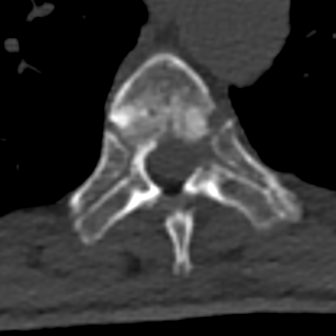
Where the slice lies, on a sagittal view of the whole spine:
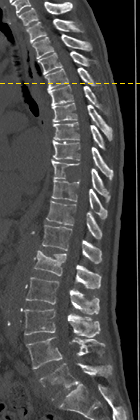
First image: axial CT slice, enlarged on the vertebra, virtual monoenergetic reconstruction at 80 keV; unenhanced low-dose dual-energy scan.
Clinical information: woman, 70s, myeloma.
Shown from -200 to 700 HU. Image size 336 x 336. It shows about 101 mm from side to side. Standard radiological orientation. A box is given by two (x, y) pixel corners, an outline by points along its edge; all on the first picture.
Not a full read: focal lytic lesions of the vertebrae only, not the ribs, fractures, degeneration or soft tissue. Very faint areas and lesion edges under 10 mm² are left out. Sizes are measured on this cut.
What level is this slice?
Levels in the slice: T4 and T5.
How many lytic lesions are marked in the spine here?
One focal osteolytic lesion.
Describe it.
Focal osteolytic lesion, 16 mm, outline (160, 63) (171, 70) (182, 71) (194, 83) (194, 94) (191, 95) (189, 88) (182, 85) (172, 91) (168, 101) (164, 101) (160, 88) (166, 81) (161, 79) (155, 82) (147, 77) (147, 71).